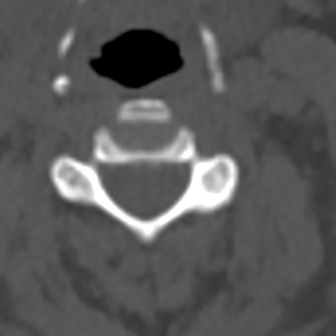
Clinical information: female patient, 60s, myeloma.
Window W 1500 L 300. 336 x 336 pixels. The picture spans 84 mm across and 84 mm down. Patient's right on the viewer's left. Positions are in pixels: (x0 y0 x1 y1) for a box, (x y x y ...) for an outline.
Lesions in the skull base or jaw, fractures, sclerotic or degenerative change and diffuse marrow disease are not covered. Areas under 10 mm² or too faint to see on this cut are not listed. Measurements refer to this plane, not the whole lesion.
Transverse CT image centered on the spine, conventional reconstruction; low-dose, no contrast.
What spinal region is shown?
Region: cervical spine.
The slice cuts parts of C3 and C4.
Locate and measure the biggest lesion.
No lytic lesion is recorded on this cut.